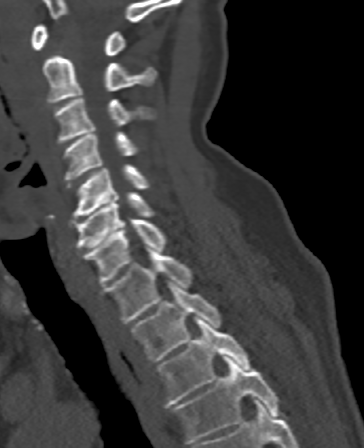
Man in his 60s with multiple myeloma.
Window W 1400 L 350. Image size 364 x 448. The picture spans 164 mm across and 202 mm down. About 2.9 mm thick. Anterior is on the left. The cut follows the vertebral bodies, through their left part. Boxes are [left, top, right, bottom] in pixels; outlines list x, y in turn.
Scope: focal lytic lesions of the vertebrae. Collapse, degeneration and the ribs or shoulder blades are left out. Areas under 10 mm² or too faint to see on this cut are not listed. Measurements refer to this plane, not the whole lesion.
Spine CT, sagittal reformat, conventional image; low-dose, no contrast.
Vertebrae in view: C1 to T5.
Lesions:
Osteolytic lesion, 7 by 4 mm, at [151, 336, 162, 348].
Summary: one osteolytic lesion.